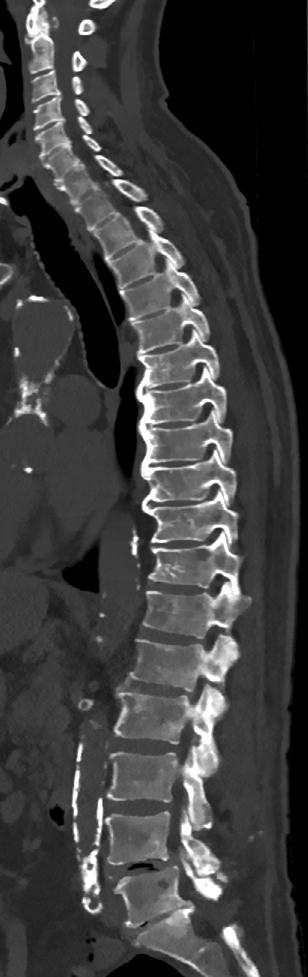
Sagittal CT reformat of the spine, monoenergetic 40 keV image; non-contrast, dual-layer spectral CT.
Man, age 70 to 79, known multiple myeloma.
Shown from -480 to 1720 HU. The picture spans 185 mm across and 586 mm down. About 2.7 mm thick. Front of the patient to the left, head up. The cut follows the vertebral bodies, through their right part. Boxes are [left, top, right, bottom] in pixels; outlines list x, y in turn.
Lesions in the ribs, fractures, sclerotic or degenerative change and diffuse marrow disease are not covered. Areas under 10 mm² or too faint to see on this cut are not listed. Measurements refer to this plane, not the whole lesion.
Levels shown: C1 to L5.
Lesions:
5 x 3 mm focal osteolytic lesion, at [161, 554, 166, 562]. Focal osteolytic lesion, 9 x 7 mm, at [195, 549, 208, 560]. Focal osteolytic lesion, 6 x 4 mm, at [158, 880, 168, 888].
In all, three focal osteolytic lesions on this image. The largest measures 9 x 7 mm.